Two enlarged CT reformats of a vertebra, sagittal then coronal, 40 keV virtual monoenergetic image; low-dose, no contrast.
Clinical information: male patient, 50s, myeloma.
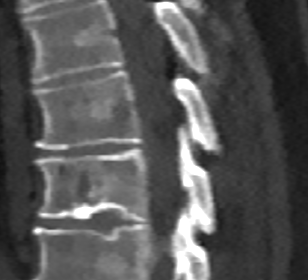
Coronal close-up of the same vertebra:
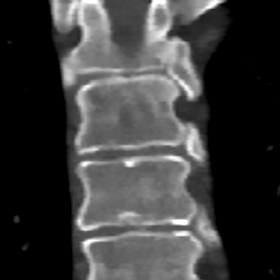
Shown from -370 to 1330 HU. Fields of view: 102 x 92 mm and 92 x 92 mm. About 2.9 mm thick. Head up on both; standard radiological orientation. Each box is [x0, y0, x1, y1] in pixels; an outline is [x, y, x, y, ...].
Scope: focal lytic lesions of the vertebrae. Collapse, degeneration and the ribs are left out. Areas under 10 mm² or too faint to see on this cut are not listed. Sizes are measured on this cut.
Thoracic spine.
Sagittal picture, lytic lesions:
Focal osteolytic lesion, 10 x 4 mm, in 2 parts (size of the first), [77, 173, 88, 201] and [56, 192, 70, 207].
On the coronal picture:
6 x 4 mm focal osteolytic lesion, at [119, 112, 132, 128].